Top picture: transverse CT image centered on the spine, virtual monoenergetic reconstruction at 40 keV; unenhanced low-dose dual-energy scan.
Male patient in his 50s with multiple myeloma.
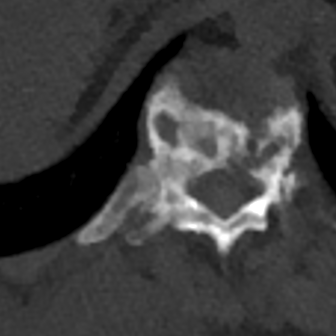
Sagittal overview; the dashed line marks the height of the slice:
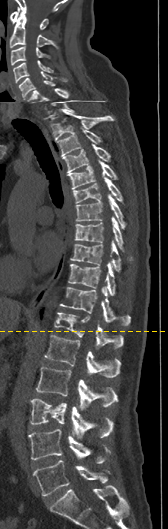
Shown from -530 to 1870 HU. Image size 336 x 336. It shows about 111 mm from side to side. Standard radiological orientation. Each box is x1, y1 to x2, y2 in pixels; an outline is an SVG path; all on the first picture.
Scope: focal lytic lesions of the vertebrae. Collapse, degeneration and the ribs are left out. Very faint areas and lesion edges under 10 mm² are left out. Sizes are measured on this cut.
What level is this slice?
This is T12.
The vertebra's cross-section is at x1=127 y1=86 x2=302 y2=250.
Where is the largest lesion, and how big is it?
Focal osteolytic lesion, 17 by 9 mm, outline M249 139L255 140V154L258 157L272 142L279 147L262 163L240 171L236 170L230 161L240 164L250 154L247 148Z.
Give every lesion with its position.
- Focal osteolytic lesion, 12 by 7 mm, outline M162 113L178 123L174 146L158 133L155 121Z.
- Focal osteolytic lesion, 7 by 5 mm, at x1=198 y1=139 x2=217 y2=156.
- Focal osteolytic lesion, 17 by 9 mm, outline M249 139L255 140V154L258 157L272 142L279 147L262 163L240 171L236 170L230 161L240 164L250 154L247 148Z.